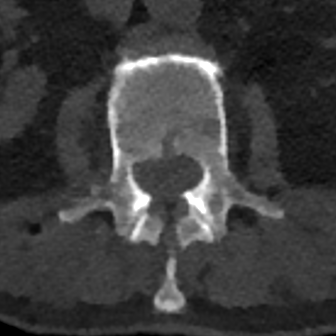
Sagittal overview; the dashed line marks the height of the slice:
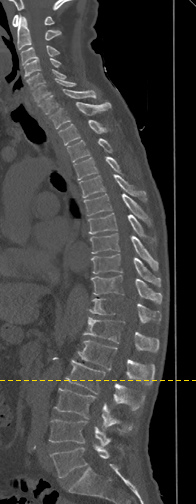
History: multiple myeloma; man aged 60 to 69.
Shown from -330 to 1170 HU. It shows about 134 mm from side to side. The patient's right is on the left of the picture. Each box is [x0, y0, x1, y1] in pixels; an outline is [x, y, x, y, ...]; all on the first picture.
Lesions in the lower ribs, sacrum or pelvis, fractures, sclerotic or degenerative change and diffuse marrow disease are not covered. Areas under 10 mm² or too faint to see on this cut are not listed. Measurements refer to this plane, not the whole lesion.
First image: axial CT slice, enlarged on the vertebra, monoenergetic 40 keV image; low-dose, no contrast.
The slice cuts parts of L1 and L2.
L2 lies at [59, 55, 280, 237].
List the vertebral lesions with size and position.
Focal lytic lesion, 13 x 8 mm, at [189, 114, 219, 139].